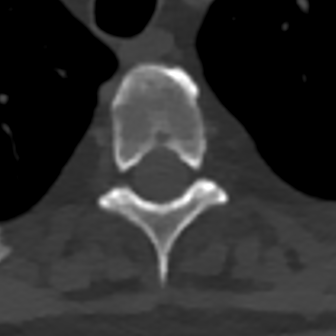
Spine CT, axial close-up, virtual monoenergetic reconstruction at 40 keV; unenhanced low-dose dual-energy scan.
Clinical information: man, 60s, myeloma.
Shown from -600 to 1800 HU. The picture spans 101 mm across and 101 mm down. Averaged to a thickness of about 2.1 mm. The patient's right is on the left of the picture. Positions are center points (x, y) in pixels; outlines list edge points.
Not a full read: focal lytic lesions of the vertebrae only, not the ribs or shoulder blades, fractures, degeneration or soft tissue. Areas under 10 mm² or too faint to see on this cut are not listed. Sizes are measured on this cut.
Thoracic spine.
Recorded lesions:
4 x 4 mm focal osteolytic lesion, at center (162, 136).
Summary: one focal osteolytic lesion.